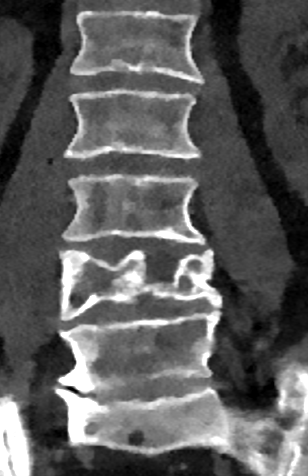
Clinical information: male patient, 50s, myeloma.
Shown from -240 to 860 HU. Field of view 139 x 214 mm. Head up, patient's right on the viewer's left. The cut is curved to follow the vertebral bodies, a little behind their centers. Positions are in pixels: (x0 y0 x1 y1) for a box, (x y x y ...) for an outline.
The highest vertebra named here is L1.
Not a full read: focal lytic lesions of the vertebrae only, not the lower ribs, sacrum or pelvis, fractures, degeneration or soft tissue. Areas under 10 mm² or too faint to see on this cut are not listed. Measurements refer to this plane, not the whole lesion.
Coronal reconstruction of a spine CT, monoenergetic 40 keV image; unenhanced low-dose dual-energy scan.
The image shows L1 to L5.
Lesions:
[{"label": "focal osteolytic lesion", "size": "18 x 8 mm", "location": "(92 181 108 221)"},
{"label": "focal osteolytic lesion", "size": "13 x 10 mm", "location": "outline (158 186 162 186 164 194 169 194 176 199 181 198 180 202 168 209 160 209 161 201 154 199 154 193)"},
{"label": "focal osteolytic lesion", "size": "24 x 16 mm", "location": "outline (87 262 113 271 115 278 110 281 108 289 100 294 92 292 80 306 73 306 70 302 70 295 75 286 83 279 82 277 75 276 87 269 83 266)"},
{"label": "focal osteolytic lesion", "size": "7 x 6 mm", "location": "(179 276 192 289)"},
{"label": "focal osteolytic lesion", "size": "10 x 6 mm", "location": "(155 333 175 348)"}]